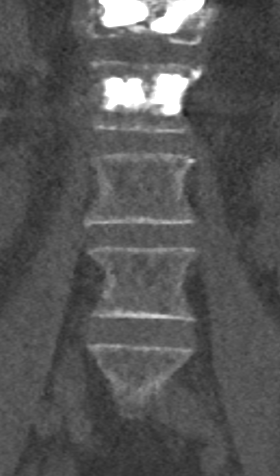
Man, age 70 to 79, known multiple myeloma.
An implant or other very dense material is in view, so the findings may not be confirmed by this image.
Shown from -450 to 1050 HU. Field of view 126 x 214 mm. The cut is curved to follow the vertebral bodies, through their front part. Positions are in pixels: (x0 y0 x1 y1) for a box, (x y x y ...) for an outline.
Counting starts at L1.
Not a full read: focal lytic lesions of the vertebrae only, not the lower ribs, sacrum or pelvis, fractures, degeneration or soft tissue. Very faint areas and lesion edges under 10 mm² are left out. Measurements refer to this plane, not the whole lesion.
Spine CT, coronal reformat, standard (polyenergetic) image; low-dose, no contrast.
Vertebrae in view: L1 to L5.
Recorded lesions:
No focal lytic lesion is marked on this image.